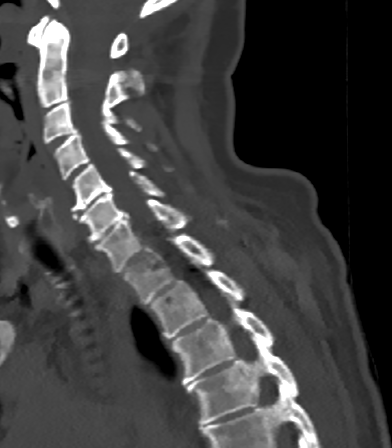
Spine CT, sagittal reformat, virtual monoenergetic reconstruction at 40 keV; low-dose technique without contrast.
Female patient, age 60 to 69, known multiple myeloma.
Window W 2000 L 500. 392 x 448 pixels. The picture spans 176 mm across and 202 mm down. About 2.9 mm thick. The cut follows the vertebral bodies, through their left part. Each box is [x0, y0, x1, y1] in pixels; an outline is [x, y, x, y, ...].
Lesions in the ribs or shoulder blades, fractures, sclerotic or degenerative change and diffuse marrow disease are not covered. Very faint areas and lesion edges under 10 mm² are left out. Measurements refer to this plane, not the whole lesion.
Vertebrae in view: C1 to T5.
Vertebrae:
C1: [27, 16, 126, 56]; C2: [36, 20, 143, 107]; C3: [42, 102, 139, 141]; C4: [55, 126, 124, 178]; C5: [72, 148, 143, 211]; C6: [73, 171, 163, 241]; C7: [97, 199, 187, 271]; T1: [123, 235, 212, 302]; T2: [151, 271, 243, 338]; T3: [173, 309, 274, 382]; T4: [188, 339, 297, 424]; T5: [201, 384, 319, 447]
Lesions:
No lytic lesion is recorded on this cut.